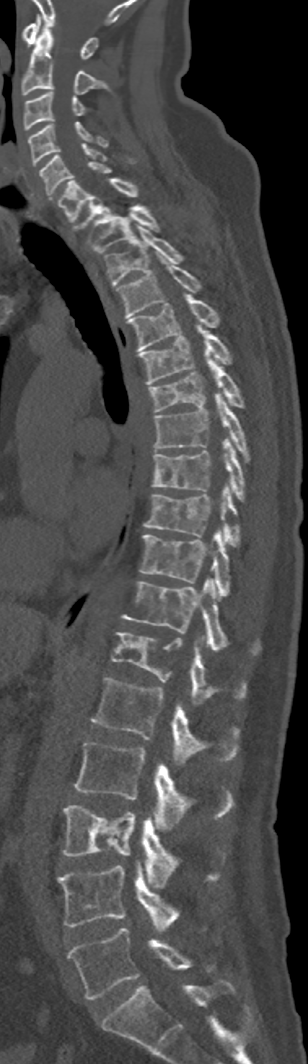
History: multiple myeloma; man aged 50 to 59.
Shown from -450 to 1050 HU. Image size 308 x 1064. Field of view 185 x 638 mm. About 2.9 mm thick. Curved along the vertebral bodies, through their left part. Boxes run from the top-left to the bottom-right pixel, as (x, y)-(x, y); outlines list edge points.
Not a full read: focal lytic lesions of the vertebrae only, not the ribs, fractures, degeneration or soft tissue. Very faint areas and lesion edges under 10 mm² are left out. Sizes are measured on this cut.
Sagittal CT reformat of the spine, conventional reconstruction; low-dose, no contrast.
Vertebrae in view: C1 to L5.
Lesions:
Focal osteolytic lesion, 1.0 x 0.8 cm, at (34, 61)-(48, 74).
Focal osteolytic lesion, 0.6 x 0.3 cm, at (29, 105)-(36, 112).
Focal osteolytic lesion, 0.6 x 0.3 cm, at (34, 151)-(43, 156).
Focal osteolytic lesion, 0.4 x 0.3 cm, at (41, 138)-(47, 142).
Focal osteolytic lesion, 1.8 x 0.8 cm, seen as 4 separate areas, of which the first was measured, (112, 242)-(139, 257), (78, 207)-(87, 223), (101, 234)-(120, 244) and (62, 199)-(76, 209).
Focal osteolytic lesion, 0.7 x 0.4 cm, at (108, 255)-(117, 266).
Focal osteolytic lesion, 1.0 x 0.7 cm, at (144, 327)-(157, 342).
Focal osteolytic lesion, 0.6 x 0.4 cm, at (164, 316)-(171, 322).
Focal osteolytic lesion, 0.6 x 0.4 cm, at (165, 358)-(171, 366).
Focal osteolytic lesion, 0.6 x 0.2 cm, at (179, 361)-(189, 364).
Focal osteolytic lesion, 0.7 x 0.4 cm, at (159, 395)-(166, 405).
Focal osteolytic lesion, 0.8 x 0.5 cm, at (181, 383)-(193, 390).
Focal osteolytic lesion, 1.1 x 0.7 cm, at (174, 433)-(191, 444).
Focal osteolytic lesion, 0.8 x 0.4 cm, at (199, 431)-(206, 443).
Focal osteolytic lesion, 0.8 x 0.5 cm, at (163, 469)-(170, 480).
Focal osteolytic lesion, 0.7 x 0.3 cm, at (178, 475)-(183, 485).
Focal osteolytic lesion, 0.8 x 0.6 cm, at (186, 460)-(196, 471).
Focal osteolytic lesion, 1.0 x 0.8 cm, seen as 3 separate areas, of which the first was measured, (159, 515)-(175, 527), (179, 505)-(185, 519) and (166, 502)-(175, 507).
Focal osteolytic lesion, 0.9 x 0.7 cm, at (225, 512)-(237, 525).
Focal osteolytic lesion, 1.1 x 0.6 cm, seen as 3 separate areas, of which the first was measured, (179, 543)-(191, 558), (186, 562)-(195, 578) and (157, 554)-(173, 567).
Focal osteolytic lesion, 2.2 x 1.0 cm, outline (139, 604) (147, 607) (147, 610) (150, 614) (157, 611) (159, 613) (159, 617) (162, 618) (156, 618) (152, 622) (147, 618) (137, 619) (129, 616) (127, 613).
Focal osteolytic lesion, 0.9 x 0.6 cm, at (167, 592)-(178, 604).
Focal osteolytic lesion, 1.0 x 0.7 cm, at (168, 614)-(182, 627).
Focal osteolytic lesion, 1.2 x 0.7 cm, at (122, 649)-(139, 660).
Focal osteolytic lesion, 2.0 x 1.5 cm, at (148, 643)-(174, 670).
Focal osteolytic lesion, 1.1 x 0.7 cm, seen as 2 separate areas, of which the first was measured, (96, 836)-(111, 848) and (119, 821)-(126, 827).
Focal osteolytic lesion, 1.0 x 0.7 cm, seen as 2 separate areas, of which the first was measured, (68, 878)-(82, 893) and (73, 895)-(78, 906).